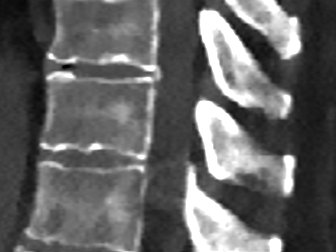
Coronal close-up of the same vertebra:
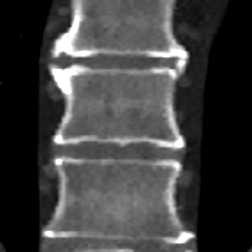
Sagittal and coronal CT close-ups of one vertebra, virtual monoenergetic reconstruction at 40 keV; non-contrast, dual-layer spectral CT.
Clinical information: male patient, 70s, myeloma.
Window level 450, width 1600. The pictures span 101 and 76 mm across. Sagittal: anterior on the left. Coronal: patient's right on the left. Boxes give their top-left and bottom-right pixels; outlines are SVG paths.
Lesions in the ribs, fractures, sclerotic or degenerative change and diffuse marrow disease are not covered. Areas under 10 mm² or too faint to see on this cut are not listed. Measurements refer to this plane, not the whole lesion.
Region: thoracic spine.
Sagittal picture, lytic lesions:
No lytic lesion is recorded on this cut.
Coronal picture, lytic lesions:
No lytic lesion was outlined on this cut.